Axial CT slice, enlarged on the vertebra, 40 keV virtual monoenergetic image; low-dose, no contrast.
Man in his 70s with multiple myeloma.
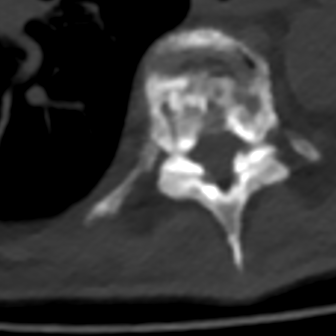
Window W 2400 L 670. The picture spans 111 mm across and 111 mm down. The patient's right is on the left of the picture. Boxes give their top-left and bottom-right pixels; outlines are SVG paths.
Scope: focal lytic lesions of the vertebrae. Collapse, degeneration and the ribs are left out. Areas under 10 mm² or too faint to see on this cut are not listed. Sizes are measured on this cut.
Region: thoracic spine.
The vertebra's cross-section is at x1=145 y1=67 x2=289 y2=263.
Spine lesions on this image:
[{"label": "osteolytic lesion", "size": "7 by 5 mm", "location": "x1=238 y1=95 x2=257 y2=112"}]